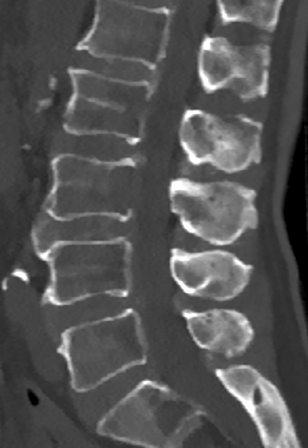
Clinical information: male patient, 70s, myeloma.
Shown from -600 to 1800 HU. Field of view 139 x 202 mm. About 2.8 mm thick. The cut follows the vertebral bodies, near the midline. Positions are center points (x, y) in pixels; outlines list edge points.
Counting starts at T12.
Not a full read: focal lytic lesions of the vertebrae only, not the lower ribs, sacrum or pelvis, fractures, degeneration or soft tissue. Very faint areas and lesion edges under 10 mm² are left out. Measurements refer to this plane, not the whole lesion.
Sagittal reconstruction of a spine CT, monoenergetic 40 keV image; non-contrast, dual-layer spectral CT.
The image shows T12 to L5.
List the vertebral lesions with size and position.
Osteolytic lesion, 2.2 x 1.1 cm, at center (121, 189).
Total: one osteolytic lesion.